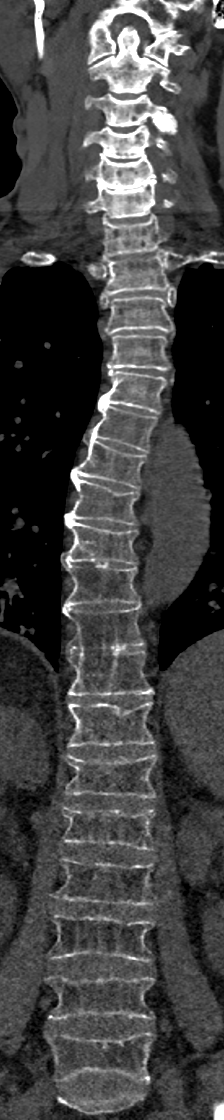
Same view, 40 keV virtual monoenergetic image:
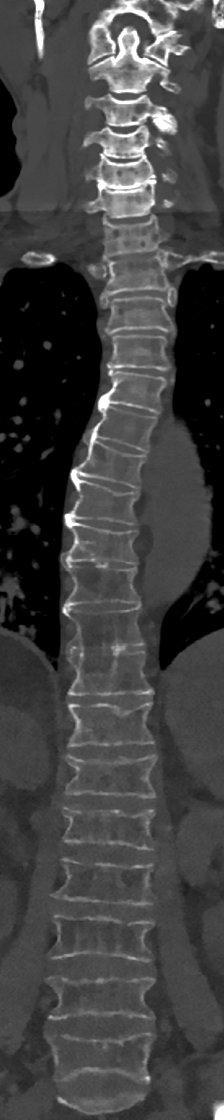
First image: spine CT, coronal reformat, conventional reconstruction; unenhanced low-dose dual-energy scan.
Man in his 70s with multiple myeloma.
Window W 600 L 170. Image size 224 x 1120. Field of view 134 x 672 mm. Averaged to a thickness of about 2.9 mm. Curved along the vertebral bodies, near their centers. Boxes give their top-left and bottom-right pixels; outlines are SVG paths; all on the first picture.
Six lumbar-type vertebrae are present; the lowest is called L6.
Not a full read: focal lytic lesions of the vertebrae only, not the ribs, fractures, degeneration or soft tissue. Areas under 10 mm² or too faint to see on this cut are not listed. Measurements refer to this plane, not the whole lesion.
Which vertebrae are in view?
The image shows C1 to L6.
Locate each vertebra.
C1: x1=88 y1=21 x2=188 y2=65; C2: x1=88 y1=27 x2=180 y2=92; C3: x1=85 y1=93 x2=175 y2=126; C4: x1=83 y1=118 x2=176 y2=158; C5: x1=85 y1=154 x2=175 y2=188; C6: x1=84 y1=180 x2=172 y2=218; C7: x1=103 y1=214 x2=166 y2=256; T1: x1=105 y1=253 x2=169 y2=294; T2: x1=106 y1=297 x2=173 y2=333; T3: x1=108 y1=336 x2=170 y2=370; T4: x1=100 y1=370 x2=166 y2=412; T5: x1=92 y1=402 x2=157 y2=451; T6: x1=72 y1=437 x2=146 y2=487; T7: x1=65 y1=478 x2=138 y2=524; T8: x1=65 y1=520 x2=137 y2=563; T9: x1=65 y1=563 x2=139 y2=605; T10: x1=62 y1=608 x2=144 y2=648; T11: x1=67 y1=649 x2=152 y2=695; T12: x1=68 y1=703 x2=154 y2=746; L1: x1=65 y1=755 x2=156 y2=797; L2: x1=63 y1=808 x2=154 y2=849; L3: x1=54 y1=858 x2=152 y2=905; L4: x1=49 y1=915 x2=152 y2=961; L5: x1=47 y1=977 x2=154 y2=1018; L6: x1=48 y1=1033 x2=151 y2=1080
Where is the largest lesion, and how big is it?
2.6 x 1.4 cm lytic lesion, in 3 parts (size of the first), outline M63 920L82 921L84 925L80 926L77 923L74 927V943L73 950L71 952L55 953L54 952L58 950L61 952H64L66 950L64 949L62 945L63 942L61 941V928Z, x1=121 y1=930 x2=133 y2=950 and x1=88 y1=924 x2=97 y2=942.
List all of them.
0.8 x 0.6 cm lytic lesion, at x1=134 y1=104 x2=146 y2=113.
0.8 x 0.5 cm lytic lesion, at x1=127 y1=194 x2=140 y2=201.
0.5 x 0.4 cm lytic lesion, at x1=113 y1=230 x2=119 y2=237.
0.5 x 0.3 cm lytic lesion, in 2 parts (size of the first), x1=152 y1=234 x2=158 y2=241 and x1=142 y1=228 x2=146 y2=235.
0.9 x 0.3 cm lytic lesion, at x1=144 y1=262 x2=158 y2=267.
0.9 x 0.4 cm lytic lesion, at x1=155 y1=272 x2=163 y2=284.
0.9 x 0.6 cm lytic lesion, at x1=149 y1=340 x2=160 y2=352.
0.8 x 0.5 cm lytic lesion, at x1=148 y1=383 x2=159 y2=391.
1.2 x 0.6 cm lytic lesion, at x1=93 y1=445 x2=105 y2=461.
2.3 x 1.8 cm lytic lesion, in 2 parts (size of the first), outline M85 615L88 617L98 615L103 622L100 630L103 634H105L108 629L112 628L113 639L108 642L103 639L100 643L85 645L82 636L83 625L80 622L82 617Z and x1=77 y1=571 x2=100 y2=592.
0.9 x 0.7 cm lytic lesion, at x1=108 y1=580 x2=119 y2=594.
1.5 x 0.7 cm lytic lesion, at x1=118 y1=613 x2=129 y2=638.
2.0 x 1.4 cm lytic lesion, at x1=83 y1=650 x2=113 y2=672.
0.9 x 0.5 cm lytic lesion, in 2 parts (size of the first), x1=120 y1=682 x2=134 y2=689 and x1=119 y1=674 x2=131 y2=678.
0.6 x 0.4 cm lytic lesion, at x1=136 y1=710 x2=142 y2=718.
1.1 x 0.7 cm lytic lesion, at x1=94 y1=776 x2=110 y2=789.
0.8 x 0.4 cm lytic lesion, at x1=129 y1=777 x2=135 y2=790.
1.3 x 1.0 cm lytic lesion, at x1=121 y1=870 x2=141 y2=886.
2.6 x 1.4 cm lytic lesion, in 3 parts (size of the first), outline M63 920L82 921L84 925L80 926L77 923L74 927V943L73 950L71 952L55 953L54 952L58 950L61 952H64L66 950L64 949L62 945L63 942L61 941V928Z, x1=121 y1=930 x2=133 y2=950 and x1=88 y1=924 x2=97 y2=942.
1.6 x 1.0 cm lytic lesion, at x1=62 y1=986 x2=79 y2=1011.